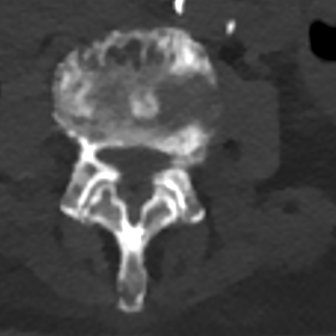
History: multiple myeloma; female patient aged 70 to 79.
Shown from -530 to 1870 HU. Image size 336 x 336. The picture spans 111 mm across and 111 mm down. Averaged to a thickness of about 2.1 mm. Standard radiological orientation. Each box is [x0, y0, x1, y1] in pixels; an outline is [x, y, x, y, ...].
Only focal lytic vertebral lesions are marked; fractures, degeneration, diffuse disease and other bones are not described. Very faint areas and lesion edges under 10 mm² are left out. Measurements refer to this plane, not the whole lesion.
Axial CT slice, enlarged on the vertebra, monoenergetic 40 keV image; low-dose, no contrast.
Region: lumbar spine.
Spine lesions on this image:
1.2 x 1.0 cm osteolytic lesion, in 3 parts (size of the first), [106, 39, 139, 68], [72, 116, 98, 124] and [146, 46, 160, 62].